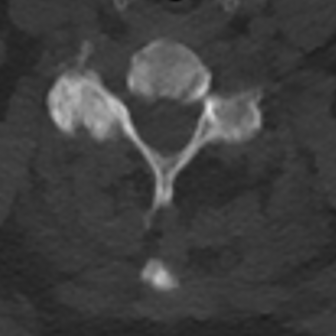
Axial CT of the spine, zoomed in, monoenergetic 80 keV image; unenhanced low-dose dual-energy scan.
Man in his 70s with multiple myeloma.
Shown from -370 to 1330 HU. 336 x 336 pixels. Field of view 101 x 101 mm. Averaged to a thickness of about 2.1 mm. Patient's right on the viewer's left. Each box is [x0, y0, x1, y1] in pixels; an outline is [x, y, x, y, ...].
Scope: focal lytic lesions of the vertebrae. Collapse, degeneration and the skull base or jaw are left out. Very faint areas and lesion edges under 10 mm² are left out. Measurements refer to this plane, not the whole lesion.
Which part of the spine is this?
Cervical spine.
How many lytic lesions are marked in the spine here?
No lytic lesion is recorded on this cut.